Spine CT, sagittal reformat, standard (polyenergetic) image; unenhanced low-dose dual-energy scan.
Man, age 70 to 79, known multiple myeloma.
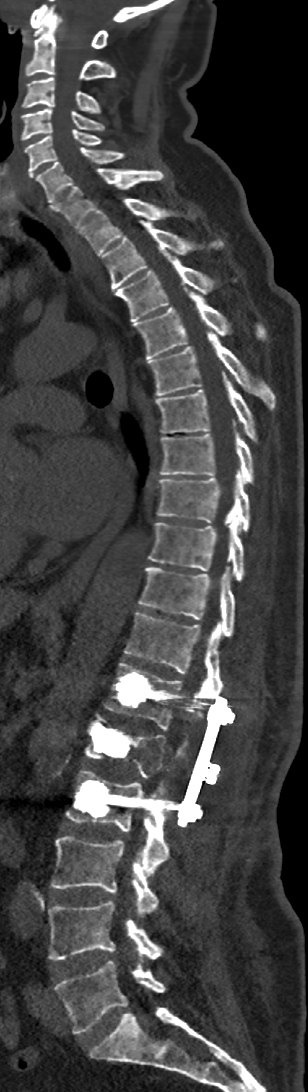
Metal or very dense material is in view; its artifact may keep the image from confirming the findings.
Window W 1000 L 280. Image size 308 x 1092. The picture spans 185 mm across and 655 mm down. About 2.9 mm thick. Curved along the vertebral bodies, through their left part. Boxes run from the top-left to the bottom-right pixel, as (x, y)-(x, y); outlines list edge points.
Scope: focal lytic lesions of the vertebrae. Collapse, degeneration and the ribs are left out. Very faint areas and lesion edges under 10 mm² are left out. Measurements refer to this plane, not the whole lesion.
Levels shown: C1 to L5.
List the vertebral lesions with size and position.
[{"label": "focal osteolytic lesion", "size": "0.7 x 0.5 cm", "location": "(115, 271)-(122, 281)"},
{"label": "focal osteolytic lesion", "size": "0.4 x 0.3 cm", "location": "(180, 400)-(185, 405)"}]